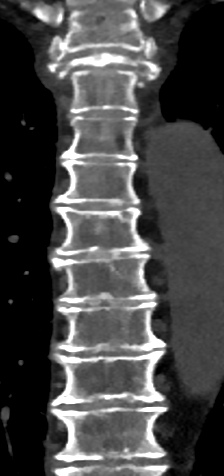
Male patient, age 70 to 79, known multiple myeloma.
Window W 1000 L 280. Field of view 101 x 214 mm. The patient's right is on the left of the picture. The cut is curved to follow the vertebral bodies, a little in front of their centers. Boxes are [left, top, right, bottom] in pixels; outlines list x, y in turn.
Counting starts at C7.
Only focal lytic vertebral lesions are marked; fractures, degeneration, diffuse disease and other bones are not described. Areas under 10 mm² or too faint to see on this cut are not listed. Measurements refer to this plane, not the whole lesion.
Spine CT, coronal reformat, 40 keV virtual monoenergetic image; unenhanced low-dose dual-energy scan.
The image shows C7 to T11.
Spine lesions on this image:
0.8 x 0.4 cm osteolytic lesion, at [116, 132, 124, 149]. 1.2 x 0.7 cm osteolytic lesion, at [129, 311, 143, 338]. 1.1 x 0.6 cm osteolytic lesion, at [81, 420, 105, 434].
Summary: three osteolytic lesions.